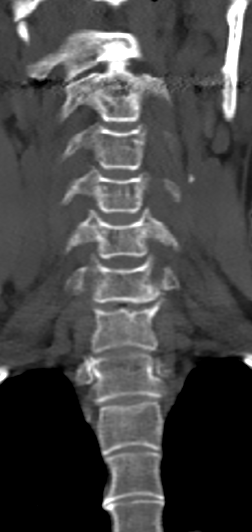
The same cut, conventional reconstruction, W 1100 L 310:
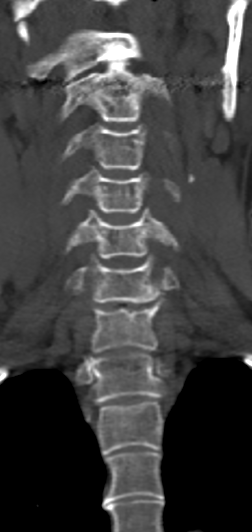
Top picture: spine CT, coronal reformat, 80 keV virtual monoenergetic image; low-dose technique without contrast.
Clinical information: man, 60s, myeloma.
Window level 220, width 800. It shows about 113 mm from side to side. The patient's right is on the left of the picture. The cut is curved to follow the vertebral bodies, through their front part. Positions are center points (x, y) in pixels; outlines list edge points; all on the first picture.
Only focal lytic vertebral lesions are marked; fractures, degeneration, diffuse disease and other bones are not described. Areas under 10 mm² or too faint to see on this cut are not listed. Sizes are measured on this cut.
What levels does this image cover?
Levels shown: C1 to T4.
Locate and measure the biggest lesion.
Focal lytic lesion, 17 by 6 mm, at center (120, 364).
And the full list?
- Focal lytic lesion, 9 by 7 mm, at center (120, 88).
- Focal lytic lesion, 8 by 5 mm, at center (113, 238).
- Focal lytic lesion, 17 by 6 mm, at center (120, 364).